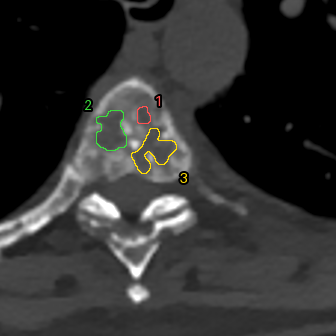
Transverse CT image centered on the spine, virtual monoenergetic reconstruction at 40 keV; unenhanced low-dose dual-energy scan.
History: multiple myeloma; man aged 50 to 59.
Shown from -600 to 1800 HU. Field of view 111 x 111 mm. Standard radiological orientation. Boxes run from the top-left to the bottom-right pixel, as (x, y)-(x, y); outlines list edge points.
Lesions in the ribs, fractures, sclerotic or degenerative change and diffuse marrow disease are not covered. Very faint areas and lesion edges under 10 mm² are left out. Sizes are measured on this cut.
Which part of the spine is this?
Thoracic spine.
The vertebra's cross-section is at (76, 79)-(193, 276).
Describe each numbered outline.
1. 6 x 4 mm lytic lesion, at (138, 107)-(149, 122).
2. 13 x 9 mm lytic lesion, at (97, 111)-(125, 149).
3. 15 x 10 mm lytic lesion, outline (151, 129) (157, 130) (158, 141) (171, 141) (175, 148) (163, 163) (159, 163) (147, 150) (143, 156) (149, 167) (142, 172) (132, 154) (143, 146).